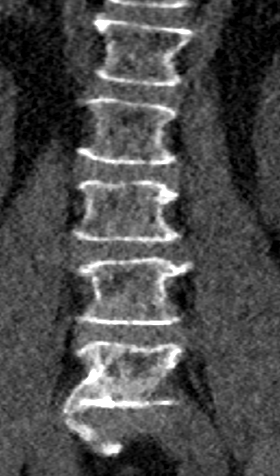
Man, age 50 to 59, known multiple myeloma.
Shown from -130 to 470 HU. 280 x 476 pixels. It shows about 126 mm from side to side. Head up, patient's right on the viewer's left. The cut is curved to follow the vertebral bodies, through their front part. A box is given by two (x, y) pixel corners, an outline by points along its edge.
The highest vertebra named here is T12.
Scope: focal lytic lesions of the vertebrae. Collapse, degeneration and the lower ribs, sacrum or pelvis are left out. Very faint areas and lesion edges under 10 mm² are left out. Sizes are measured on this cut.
Coronal CT reformat of the spine, standard (polyenergetic) image; non-contrast, dual-layer spectral CT.
The image shows T12 to L5.
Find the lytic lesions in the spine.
7 x 3 mm osteolytic lesion, at (123, 59)-(135, 70).
21 x 10 mm osteolytic lesion, at (136, 32)-(178, 56).
14 x 8 mm osteolytic lesion, at (116, 109)-(144, 128).
6 x 4 mm osteolytic lesion, at (108, 195)-(117, 208).
18 x 10 mm osteolytic lesion, at (99, 271)-(136, 295).
14 x 11 mm osteolytic lesion, outline (123, 353) (147, 357) (148, 359) (145, 362) (147, 369) (140, 372) (137, 377) (130, 376) (134, 368) (129, 361) (119, 359).